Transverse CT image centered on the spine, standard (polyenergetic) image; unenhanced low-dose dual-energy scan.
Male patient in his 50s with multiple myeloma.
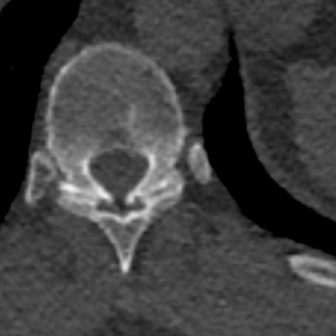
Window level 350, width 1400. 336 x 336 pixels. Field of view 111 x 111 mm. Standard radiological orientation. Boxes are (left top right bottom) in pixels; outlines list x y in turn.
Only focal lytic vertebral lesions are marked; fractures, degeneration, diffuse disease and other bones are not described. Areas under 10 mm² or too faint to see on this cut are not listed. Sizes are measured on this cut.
The slice lies in the thoracic spine.
The vertebra's cross-section is at (46 42 187 203).
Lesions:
No focal lytic lesion is marked on this image.